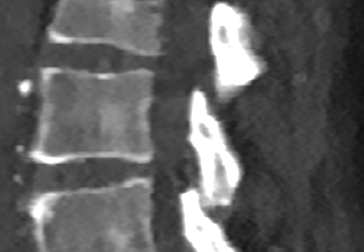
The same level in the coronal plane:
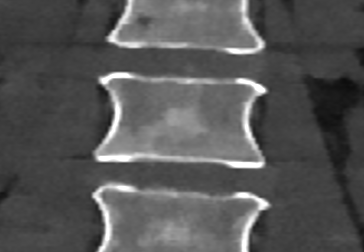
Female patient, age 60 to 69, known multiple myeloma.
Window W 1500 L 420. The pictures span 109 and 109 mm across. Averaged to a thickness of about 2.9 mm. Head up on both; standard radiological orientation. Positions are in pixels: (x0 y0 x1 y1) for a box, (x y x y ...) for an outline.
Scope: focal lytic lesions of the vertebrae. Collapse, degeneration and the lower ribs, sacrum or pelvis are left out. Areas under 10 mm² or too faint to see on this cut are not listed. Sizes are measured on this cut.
Two enlarged CT reformats of a vertebra, sagittal then coronal, monoenergetic 40 keV image; unenhanced low-dose dual-energy scan.
Region: lumbar spine.
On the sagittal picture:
No focal lytic lesion is marked on this image.
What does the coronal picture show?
No lytic lesion was outlined on this cut.